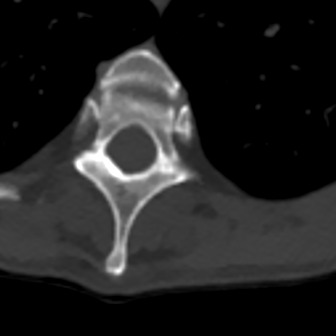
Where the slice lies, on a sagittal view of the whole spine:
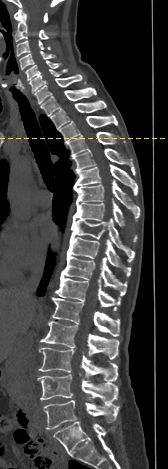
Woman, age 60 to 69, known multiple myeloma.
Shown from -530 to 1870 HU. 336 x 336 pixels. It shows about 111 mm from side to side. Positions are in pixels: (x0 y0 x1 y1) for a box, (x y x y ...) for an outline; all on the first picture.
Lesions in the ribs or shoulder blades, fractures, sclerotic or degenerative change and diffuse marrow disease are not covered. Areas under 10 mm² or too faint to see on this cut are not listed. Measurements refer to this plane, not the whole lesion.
Top picture: axial CT of the spine, zoomed in, monoenergetic 40 keV image; unenhanced low-dose dual-energy scan.
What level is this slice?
The slice cuts parts of T3 and T4.
The vertebra's cross-section is at (74 92 190 274).
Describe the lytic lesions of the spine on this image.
No lytic lesion is recorded on this cut.